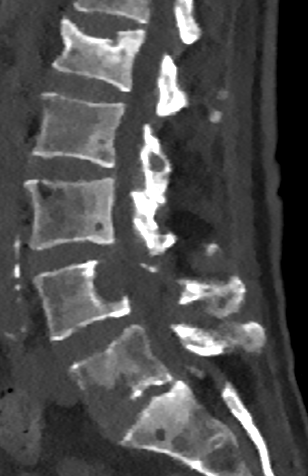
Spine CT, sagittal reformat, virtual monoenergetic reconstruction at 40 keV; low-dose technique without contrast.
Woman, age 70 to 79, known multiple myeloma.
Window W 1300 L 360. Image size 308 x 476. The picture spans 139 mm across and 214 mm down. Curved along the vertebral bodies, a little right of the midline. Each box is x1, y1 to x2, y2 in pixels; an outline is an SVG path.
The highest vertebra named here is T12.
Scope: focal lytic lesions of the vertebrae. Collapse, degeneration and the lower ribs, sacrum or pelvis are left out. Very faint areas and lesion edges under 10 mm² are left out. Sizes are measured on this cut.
Vertebrae in view: T12 to L5.
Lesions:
| Finding | Size | Location |
|---|---|---|
| focal lytic lesion | 0.6 x 0.4 cm | x1=98 y1=151 x2=108 y2=160 |
| focal lytic lesion | 1.4 x 0.7 cm | x1=37 y1=182 x2=64 y2=199 |
| focal lytic lesion | 0.8 x 0.7 cm | x1=50 y1=207 x2=64 y2=223 |
| focal lytic lesion | 1.9 x 1.1 cm | outline M98 265L107 266V273L118 286L120 300L117 303H103L95 294L93 280L97 274L95 269Z |
| focal lytic lesion | 2.1 x 1.2 cm | outline M119 374L125 375V380L131 390L128 395L118 397L105 406L89 400V395L85 390L87 384H96L111 389L115 385V380L119 378Z |
| focal lytic lesion | 1.6 x 0.9 cm | outline M135 334L142 338L139 349L153 362L149 366H142L137 363L128 353L126 346L130 343Z |